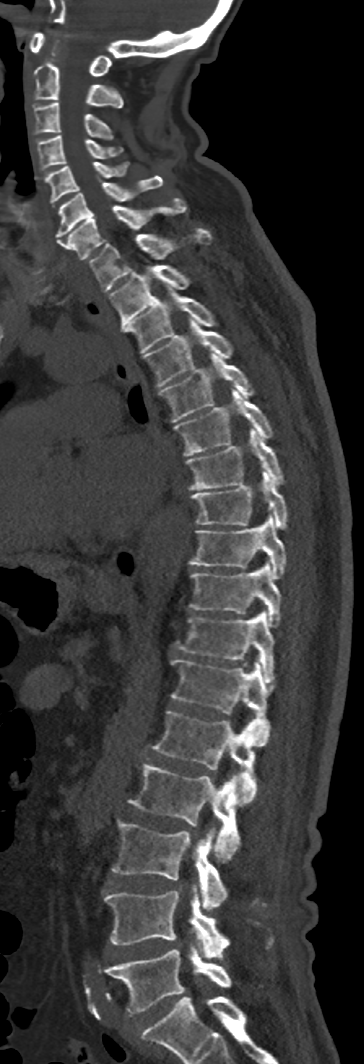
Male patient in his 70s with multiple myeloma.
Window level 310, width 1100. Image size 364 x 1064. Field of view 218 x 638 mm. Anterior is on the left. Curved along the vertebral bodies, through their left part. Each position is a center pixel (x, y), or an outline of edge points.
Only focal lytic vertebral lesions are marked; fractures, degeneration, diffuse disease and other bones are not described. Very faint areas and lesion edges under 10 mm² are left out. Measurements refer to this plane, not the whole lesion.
Sagittal CT reformat of the spine, conventional image; low-dose technique without contrast.
Vertebrae in view: C1 to L5.
Findings:
Focal lytic lesion, 1.1 x 0.6 cm, at center (43, 75). Focal lytic lesion, 0.5 x 0.3 cm, at center (56, 179). 0.6 x 0.3 cm focal lytic lesion, at center (67, 211). Focal lytic lesion, 0.7 x 0.4 cm, at center (119, 264). 0.7 x 0.5 cm focal lytic lesion, at center (145, 325). 0.6 x 0.5 cm focal lytic lesion, at center (156, 357). 0.4 x 0.3 cm focal lytic lesion, at center (175, 368). 0.9 x 0.5 cm focal lytic lesion, at center (180, 405). 0.5 x 0.4 cm focal lytic lesion, at center (196, 378). Focal lytic lesion, 0.7 x 0.5 cm, at center (231, 462). Focal lytic lesion, 1.4 x 0.8 cm, at center (213, 509). 1.0 x 0.5 cm focal lytic lesion, at center (224, 546). Focal lytic lesion, 0.6 x 0.3 cm, at center (202, 627). Focal lytic lesion, 0.6 x 0.4 cm, at center (191, 670). 0.9 x 0.6 cm focal lytic lesion, in 2 parts (size of the first), center (169, 744) and center (174, 725). Focal lytic lesion, 0.9 x 0.6 cm, at center (146, 802).
In all, 16 focal lytic lesions on this image. Largest: 1.4 x 0.8 cm.